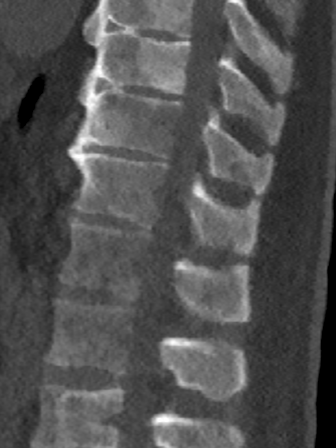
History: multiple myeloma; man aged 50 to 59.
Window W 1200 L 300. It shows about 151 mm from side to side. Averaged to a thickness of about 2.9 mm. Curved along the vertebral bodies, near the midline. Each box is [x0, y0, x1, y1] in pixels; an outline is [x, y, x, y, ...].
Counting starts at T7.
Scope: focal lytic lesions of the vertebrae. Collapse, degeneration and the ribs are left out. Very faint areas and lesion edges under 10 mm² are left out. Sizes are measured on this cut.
Spine CT, sagittal reformat, virtual monoenergetic reconstruction at 80 keV; unenhanced low-dose dual-energy scan.
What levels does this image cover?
Vertebrae in view: T7 to L2.
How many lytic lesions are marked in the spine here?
Four lytic lesions.
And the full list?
Lytic lesion, 1.2 x 0.8 cm, at [119, 42, 139, 63].
Lytic lesion, 0.6 x 0.4 cm, at [100, 276, 109, 287].
Lytic lesion, 0.7 x 0.5 cm, at [63, 318, 73, 332].
Lytic lesion, 0.8 x 0.6 cm, at [65, 395, 81, 411].